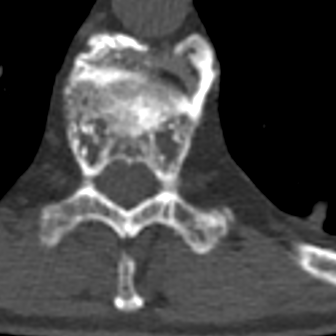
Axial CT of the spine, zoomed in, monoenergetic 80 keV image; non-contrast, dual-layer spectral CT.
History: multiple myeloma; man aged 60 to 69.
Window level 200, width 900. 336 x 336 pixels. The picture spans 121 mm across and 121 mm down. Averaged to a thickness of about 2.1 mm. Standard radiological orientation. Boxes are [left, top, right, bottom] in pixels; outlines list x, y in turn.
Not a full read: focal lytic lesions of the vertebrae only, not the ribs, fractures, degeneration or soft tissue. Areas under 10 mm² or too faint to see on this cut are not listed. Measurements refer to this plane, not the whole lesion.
Region: thoracic spine.
The slice cuts parts of T9 and T10.
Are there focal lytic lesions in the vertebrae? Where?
- Focal osteolytic lesion, 12 by 7 mm, seen as 3 separate areas, of which the first was measured, [155, 129, 178, 161], outline [78, 135, 86, 135, 90, 142, 99, 148, 97, 160, 94, 163, 88, 160, 87, 146, 80, 144] and [90, 118, 105, 136].
- Focal osteolytic lesion, 5 by 3 mm, at [126, 146, 138, 155].